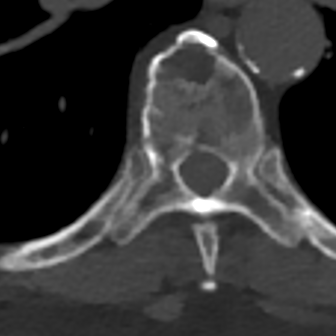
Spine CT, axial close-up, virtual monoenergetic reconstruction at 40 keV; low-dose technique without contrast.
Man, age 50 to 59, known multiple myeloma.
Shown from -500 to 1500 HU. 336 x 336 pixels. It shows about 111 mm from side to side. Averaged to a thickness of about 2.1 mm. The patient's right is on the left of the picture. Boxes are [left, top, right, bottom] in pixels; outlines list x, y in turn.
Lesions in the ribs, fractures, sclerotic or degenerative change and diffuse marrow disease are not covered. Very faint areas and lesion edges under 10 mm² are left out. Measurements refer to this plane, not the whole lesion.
Thoracic spine.
The slice cuts parts of T8 and T9.
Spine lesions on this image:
| Label | Size on this cut | Position |
|---|---|---|
| osteolytic lesion | 1.9 x 1.4 cm | [159, 43, 214, 84] |